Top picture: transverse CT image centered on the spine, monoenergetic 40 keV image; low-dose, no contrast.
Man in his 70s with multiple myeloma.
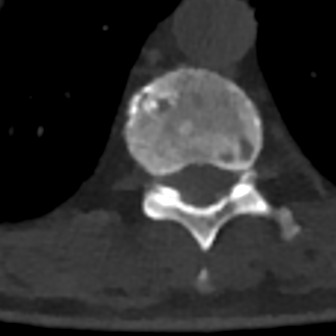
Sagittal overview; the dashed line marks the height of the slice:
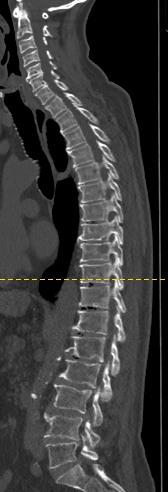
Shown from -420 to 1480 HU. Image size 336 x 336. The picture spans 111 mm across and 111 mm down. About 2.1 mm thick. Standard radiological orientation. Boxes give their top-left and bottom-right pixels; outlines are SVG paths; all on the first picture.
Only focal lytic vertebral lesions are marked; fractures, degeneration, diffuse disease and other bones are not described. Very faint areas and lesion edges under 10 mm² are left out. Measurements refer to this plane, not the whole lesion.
Level: T10.
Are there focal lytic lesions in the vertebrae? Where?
| Label | Size on this cut | Position |
|---|---|---|
| focal osteolytic lesion | 5 x 3 mm | x1=159 y1=99 x2=169 y2=112 |
| focal osteolytic lesion | 7 x 4 mm | x1=239 y1=140 x2=253 y2=159 |